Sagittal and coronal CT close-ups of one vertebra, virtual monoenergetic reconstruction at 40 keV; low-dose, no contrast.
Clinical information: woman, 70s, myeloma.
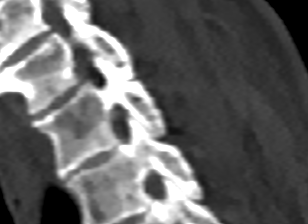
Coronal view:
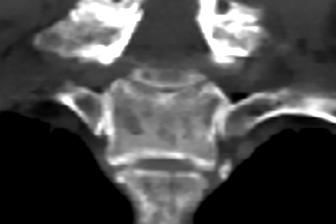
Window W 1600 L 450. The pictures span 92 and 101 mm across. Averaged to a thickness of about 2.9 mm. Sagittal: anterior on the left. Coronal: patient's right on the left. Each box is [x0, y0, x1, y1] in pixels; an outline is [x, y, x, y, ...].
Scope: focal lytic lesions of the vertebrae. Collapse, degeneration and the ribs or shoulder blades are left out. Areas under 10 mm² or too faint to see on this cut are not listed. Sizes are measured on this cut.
The pictures show the cervical and thoracic spine.
Centered on T1. Neighbors in view: C6, C7, T2 and T3.
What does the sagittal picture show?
Focal lytic lesion, 11 by 6 mm, outline [66, 111, 75, 117, 83, 118, 91, 125, 85, 136, 75, 138, 70, 127, 59, 126, 56, 123]. Focal lytic lesion, 7 by 3 mm, at [90, 199, 102, 222].
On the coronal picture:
Focal lytic lesion, 11 by 5 mm, at [114, 108, 142, 134].
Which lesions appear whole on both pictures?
Sagittal [56, 111, 91, 138] matches coronal [114, 108, 142, 134]; AP 11 mm, transverse 8 mm, craniocaudal 8 mm.